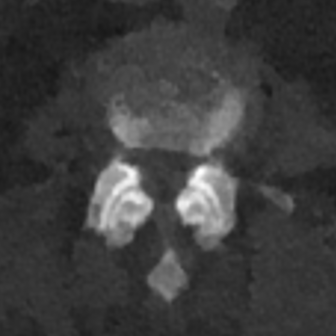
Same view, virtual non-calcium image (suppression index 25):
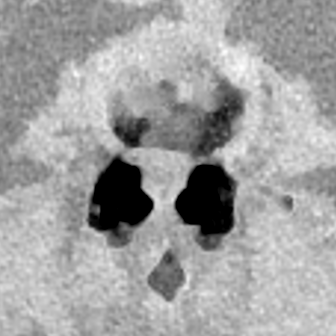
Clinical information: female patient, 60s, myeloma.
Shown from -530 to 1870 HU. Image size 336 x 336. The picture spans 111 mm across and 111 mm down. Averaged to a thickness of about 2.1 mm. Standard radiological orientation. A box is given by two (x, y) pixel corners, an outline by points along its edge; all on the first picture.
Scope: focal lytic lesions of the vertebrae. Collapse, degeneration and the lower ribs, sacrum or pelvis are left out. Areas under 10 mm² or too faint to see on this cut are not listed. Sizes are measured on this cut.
First image: spine CT, axial close-up, virtual monoenergetic reconstruction at 40 keV; low-dose, no contrast.
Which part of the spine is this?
Lumbar spine.
The slice cuts parts of L3 and L4.
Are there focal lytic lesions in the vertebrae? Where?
No lytic lesion is recorded on this cut.